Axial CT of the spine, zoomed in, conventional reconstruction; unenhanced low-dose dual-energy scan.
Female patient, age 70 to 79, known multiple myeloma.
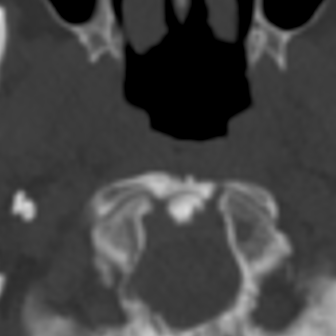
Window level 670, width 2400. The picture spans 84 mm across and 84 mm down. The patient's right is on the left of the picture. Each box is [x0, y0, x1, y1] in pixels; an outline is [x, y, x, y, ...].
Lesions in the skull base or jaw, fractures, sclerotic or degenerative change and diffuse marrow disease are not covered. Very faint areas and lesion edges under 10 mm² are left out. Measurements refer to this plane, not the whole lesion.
The slice cuts parts of C1 and C2.
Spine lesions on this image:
No focal lytic lesion is marked on this image.